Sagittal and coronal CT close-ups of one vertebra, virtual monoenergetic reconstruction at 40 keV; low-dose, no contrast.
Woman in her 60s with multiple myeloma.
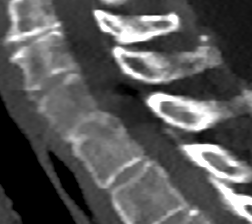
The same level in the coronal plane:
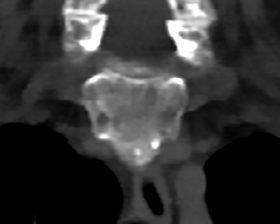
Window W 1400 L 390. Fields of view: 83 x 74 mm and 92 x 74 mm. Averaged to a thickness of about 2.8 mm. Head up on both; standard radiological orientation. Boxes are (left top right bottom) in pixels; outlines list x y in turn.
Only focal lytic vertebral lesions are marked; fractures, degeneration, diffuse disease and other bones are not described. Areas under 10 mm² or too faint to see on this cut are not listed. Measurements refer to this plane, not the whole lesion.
Cervical and thoracic spine.
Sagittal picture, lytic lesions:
6 x 3 mm osteolytic lesion, at (32 54 42 72). 7 x 5 mm osteolytic lesion, at (69 83 85 103).
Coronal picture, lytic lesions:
4 x 3 mm osteolytic lesion, at (97 113 107 123). 7 x 4 mm osteolytic lesion, at (144 88 156 108). Osteolytic lesion, 6 x 4 mm, at (160 108 176 123).
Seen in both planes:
The lesion at (69 83 85 103) (sagittal) is the one at (144 88 156 108) (coronal): 5 mm front to back, 4 mm side to side, 7 mm tall.